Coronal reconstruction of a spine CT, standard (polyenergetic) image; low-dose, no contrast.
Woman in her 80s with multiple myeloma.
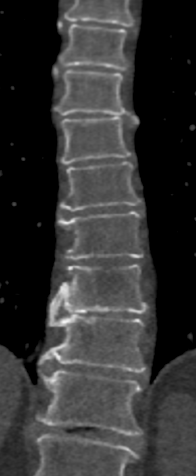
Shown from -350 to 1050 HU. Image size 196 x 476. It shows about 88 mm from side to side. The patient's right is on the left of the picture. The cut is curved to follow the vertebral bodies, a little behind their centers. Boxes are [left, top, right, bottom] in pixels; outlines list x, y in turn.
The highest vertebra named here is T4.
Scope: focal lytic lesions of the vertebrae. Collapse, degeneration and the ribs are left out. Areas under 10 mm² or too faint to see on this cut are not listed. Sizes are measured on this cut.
Vertebrae in view: T4 to L1.
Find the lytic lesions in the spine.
16 by 13 mm focal lytic lesion, outline [98, 270, 104, 270, 106, 272, 113, 270, 123, 274, 126, 278, 128, 287, 102, 298, 98, 294, 98, 287, 96, 285, 96, 272]; mean about 40 HU.
Summary: one focal lytic lesion.